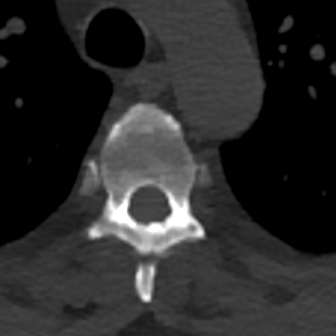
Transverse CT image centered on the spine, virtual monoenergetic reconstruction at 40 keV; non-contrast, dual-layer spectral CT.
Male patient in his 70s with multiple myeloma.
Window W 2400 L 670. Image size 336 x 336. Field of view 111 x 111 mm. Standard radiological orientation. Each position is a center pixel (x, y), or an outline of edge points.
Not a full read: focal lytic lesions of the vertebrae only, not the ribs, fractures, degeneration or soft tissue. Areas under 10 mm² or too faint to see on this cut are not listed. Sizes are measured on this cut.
Thoracic spine.
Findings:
No lytic lesion is recorded on this cut.